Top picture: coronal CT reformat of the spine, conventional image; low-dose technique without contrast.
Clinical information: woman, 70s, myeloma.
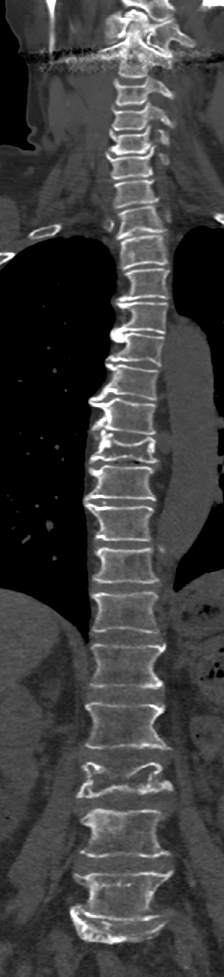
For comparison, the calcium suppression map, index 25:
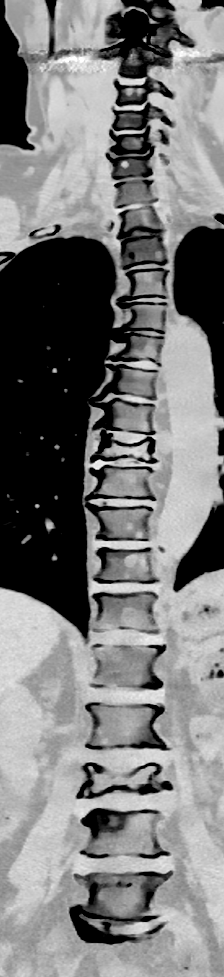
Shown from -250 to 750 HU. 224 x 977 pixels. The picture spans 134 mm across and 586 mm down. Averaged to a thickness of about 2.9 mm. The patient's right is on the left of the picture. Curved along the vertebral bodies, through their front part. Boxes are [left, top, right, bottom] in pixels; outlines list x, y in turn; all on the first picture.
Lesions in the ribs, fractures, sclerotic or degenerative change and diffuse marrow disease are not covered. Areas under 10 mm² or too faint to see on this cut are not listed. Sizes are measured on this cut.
Vertebrae in view: C1 to L5.
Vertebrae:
C1: [106, 10, 195, 54]; C2: [98, 24, 172, 78]; C3: [114, 78, 173, 105]; C4: [113, 103, 174, 129]; C5: [110, 127, 168, 153]; C6: [106, 149, 169, 179]; C7: [113, 180, 157, 208]; T1: [116, 207, 164, 238]; T2: [120, 236, 167, 268]; T3: [118, 269, 167, 300]; T4: [111, 302, 167, 333]; T5: [110, 333, 162, 365]; T6: [93, 365, 157, 399]; T7: [90, 398, 154, 433]; T8: [90, 431, 156, 462]; T9: [85, 466, 154, 499]; T10: [85, 504, 152, 541]; T11: [93, 548, 157, 582]; T12: [92, 592, 158, 632]; L1: [90, 644, 164, 688]; L2: [85, 703, 169, 749]; L3: [76, 762, 172, 797]; L4: [80, 809, 169, 857]; L5: [70, 872, 171, 920]
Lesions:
- 0.6 x 0.5 cm focal osteolytic lesion, at [126, 88, 133, 95].
- 0.5 x 0.4 cm focal osteolytic lesion, at [120, 161, 128, 167].
- 1.2 x 0.9 cm focal osteolytic lesion, at [136, 343, 156, 357].
- 2.7 x 1.0 cm focal osteolytic lesion, outline [144, 443, 146, 445, 145, 451, 149, 456, 146, 459, 142, 453, 141, 448, 138, 449, 140, 453, 138, 456, 131, 452, 124, 454, 116, 454, 114, 452, 109, 453, 105, 450, 113, 445, 136, 447].
- 0.9 x 0.6 cm focal osteolytic lesion, in 2 parts (size of the first), [124, 555, 136, 566] and [139, 554, 147, 570].
- 1.2 x 0.8 cm focal osteolytic lesion, at [121, 608, 133, 625].
- 4.0 x 1.2 cm focal osteolytic lesion, in 2 parts (size of the first), outline [152, 766, 155, 769, 148, 774, 146, 781, 139, 782, 134, 787, 126, 782, 122, 784, 112, 783, 104, 788, 100, 788, 98, 791, 92, 790, 91, 786, 95, 784, 95, 781, 92, 779, 94, 774, 105, 774, 111, 780, 117, 777, 129, 779, 134, 775, 136, 776, 141, 769] and [111, 762, 145, 773].
- 1.7 x 1.0 cm focal osteolytic lesion, at [127, 814, 149, 833].